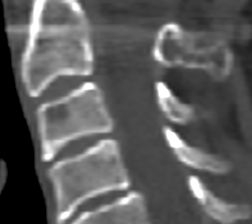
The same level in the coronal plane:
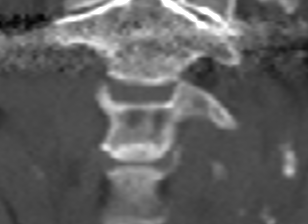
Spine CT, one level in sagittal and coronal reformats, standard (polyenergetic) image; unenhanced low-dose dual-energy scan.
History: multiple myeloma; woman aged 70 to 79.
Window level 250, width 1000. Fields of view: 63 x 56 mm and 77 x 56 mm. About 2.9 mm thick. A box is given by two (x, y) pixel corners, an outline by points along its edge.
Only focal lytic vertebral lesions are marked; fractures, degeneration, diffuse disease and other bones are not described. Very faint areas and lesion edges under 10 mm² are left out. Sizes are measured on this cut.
The pictures show the cervical spine.
The pictures are centered on C3. Neighbors in view: C1, C2, C4 and C5.
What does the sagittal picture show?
- 0.5 x 0.4 cm lytic lesion, at (163, 40)-(181, 57).
- 0.6 x 0.5 cm lytic lesion, at (46, 104)-(68, 124).
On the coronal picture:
0.7 x 0.4 cm lytic lesion, at (123, 110)-(149, 128).
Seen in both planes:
Sagittal (46, 104)-(68, 124) matches coronal (123, 110)-(149, 128); AP 6 mm, transverse 7 mm, craniocaudal 5 mm.